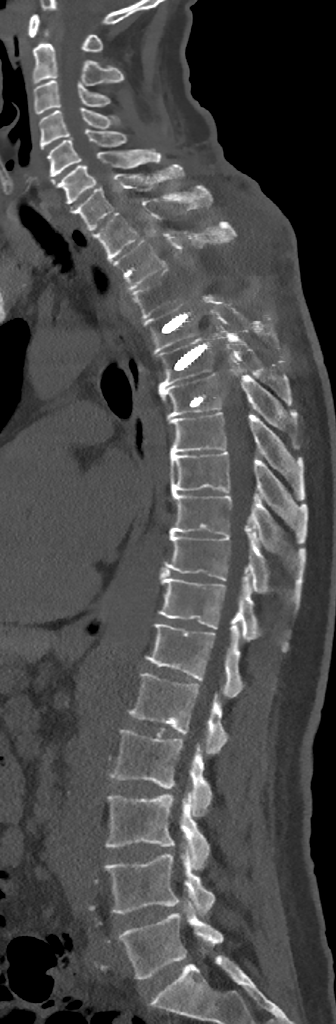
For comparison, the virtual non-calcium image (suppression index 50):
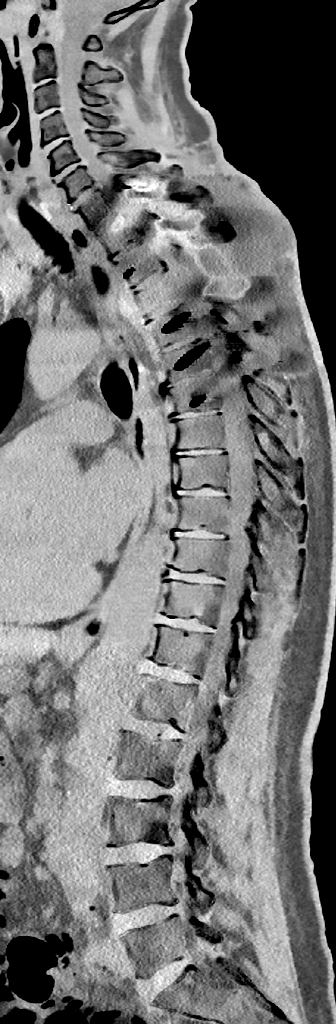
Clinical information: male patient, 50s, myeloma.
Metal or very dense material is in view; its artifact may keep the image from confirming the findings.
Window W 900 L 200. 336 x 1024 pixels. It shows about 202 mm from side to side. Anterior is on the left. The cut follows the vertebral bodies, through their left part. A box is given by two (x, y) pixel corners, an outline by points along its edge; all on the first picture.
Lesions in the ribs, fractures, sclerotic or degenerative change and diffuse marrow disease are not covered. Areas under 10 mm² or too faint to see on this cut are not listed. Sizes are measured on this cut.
First image: spine CT, sagittal reformat, virtual monoenergetic reconstruction at 80 keV; unenhanced low-dose dual-energy scan.
The image shows C1 to L5.
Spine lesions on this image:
Osteolytic lesion, 4 x 4 mm, at (185, 478)-(191, 484).
Osteolytic lesion, 7 x 5 mm, at (194, 604)-(202, 614).